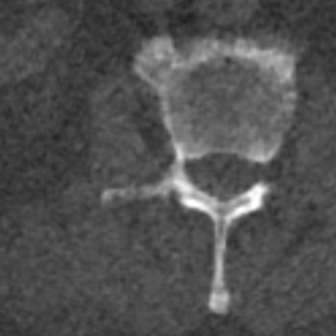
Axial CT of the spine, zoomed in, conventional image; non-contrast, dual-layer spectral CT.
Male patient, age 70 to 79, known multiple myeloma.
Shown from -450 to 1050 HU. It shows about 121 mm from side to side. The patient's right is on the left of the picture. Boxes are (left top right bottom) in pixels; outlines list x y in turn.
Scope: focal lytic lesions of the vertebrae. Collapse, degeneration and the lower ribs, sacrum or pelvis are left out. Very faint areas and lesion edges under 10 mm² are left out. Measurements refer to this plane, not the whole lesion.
Region: lumbar spine.
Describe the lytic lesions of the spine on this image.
9 x 8 mm focal osteolytic lesion, at (191 67 214 92).
Summary: one focal osteolytic lesion.